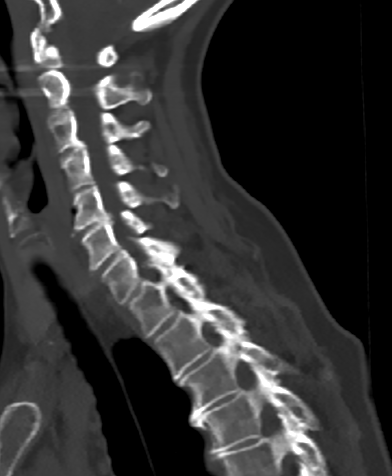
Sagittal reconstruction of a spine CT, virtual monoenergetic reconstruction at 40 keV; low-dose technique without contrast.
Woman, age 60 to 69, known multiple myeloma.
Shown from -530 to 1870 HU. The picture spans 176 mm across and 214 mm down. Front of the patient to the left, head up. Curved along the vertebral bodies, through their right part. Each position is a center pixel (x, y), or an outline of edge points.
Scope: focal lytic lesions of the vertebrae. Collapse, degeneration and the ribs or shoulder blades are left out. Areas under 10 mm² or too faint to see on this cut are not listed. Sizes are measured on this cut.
The image shows C1 to T5.
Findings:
- Lytic lesion, 5 x 4 mm, at center (59, 129).
- Lytic lesion, 5 x 4 mm, at center (121, 294).
- Lytic lesion, 8 x 5 mm, at center (152, 297).
- Lytic lesion, 6 x 3 mm, at center (168, 346).